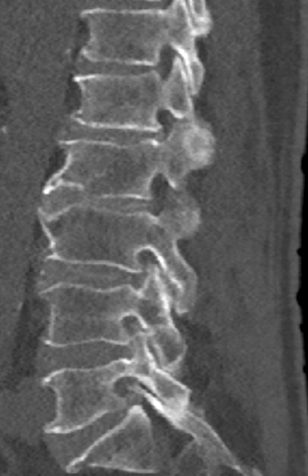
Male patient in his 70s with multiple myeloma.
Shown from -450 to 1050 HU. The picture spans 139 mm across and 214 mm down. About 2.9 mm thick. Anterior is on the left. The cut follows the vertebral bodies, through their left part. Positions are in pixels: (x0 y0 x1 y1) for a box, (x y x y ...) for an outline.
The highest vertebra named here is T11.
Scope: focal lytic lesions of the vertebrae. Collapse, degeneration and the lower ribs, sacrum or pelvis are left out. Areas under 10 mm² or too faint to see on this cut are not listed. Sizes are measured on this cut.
Spine CT, sagittal reformat, conventional reconstruction; low-dose technique without contrast.
The image shows T11 to L5.
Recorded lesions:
| Finding | Size | Location |
|---|---|---|
| lytic lesion | 0.8 x 0.5 cm | (166 341 176 359) |